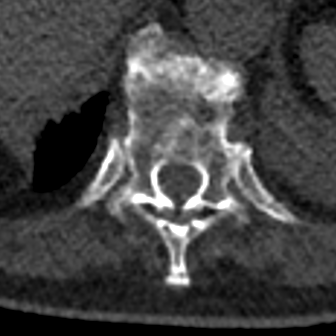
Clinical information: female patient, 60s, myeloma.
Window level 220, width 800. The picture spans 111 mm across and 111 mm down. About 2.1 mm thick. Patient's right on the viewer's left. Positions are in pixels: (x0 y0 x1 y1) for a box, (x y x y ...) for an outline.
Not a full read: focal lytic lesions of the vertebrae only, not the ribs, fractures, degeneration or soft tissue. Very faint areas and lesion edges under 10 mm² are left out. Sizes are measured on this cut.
Axial CT slice, enlarged on the vertebra, conventional image; unenhanced low-dose dual-energy scan.
Region: thoracic spine.
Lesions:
- Focal osteolytic lesion, 8 x 6 mm, outline (141 145 147 148 152 157 149 165 143 170 138 168 134 158 134 152).
- Focal osteolytic lesion, 9 x 5 mm, seen as 2 separate areas, of which the first was measured, outline (215 152 223 155 223 166 220 169 220 177 211 179 209 165) and (195 103 214 123).